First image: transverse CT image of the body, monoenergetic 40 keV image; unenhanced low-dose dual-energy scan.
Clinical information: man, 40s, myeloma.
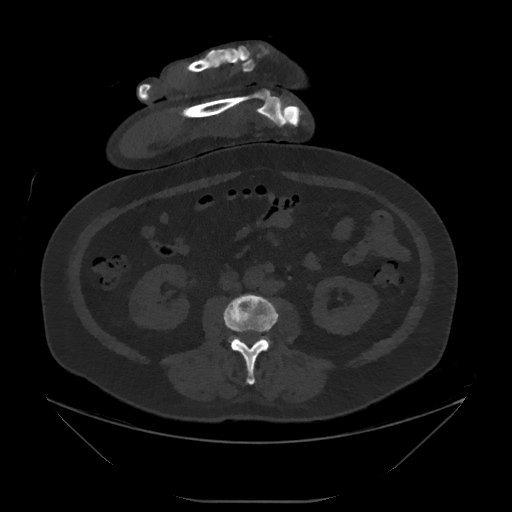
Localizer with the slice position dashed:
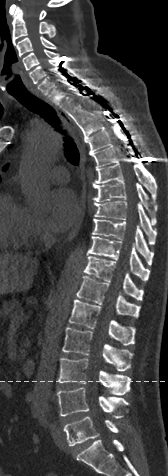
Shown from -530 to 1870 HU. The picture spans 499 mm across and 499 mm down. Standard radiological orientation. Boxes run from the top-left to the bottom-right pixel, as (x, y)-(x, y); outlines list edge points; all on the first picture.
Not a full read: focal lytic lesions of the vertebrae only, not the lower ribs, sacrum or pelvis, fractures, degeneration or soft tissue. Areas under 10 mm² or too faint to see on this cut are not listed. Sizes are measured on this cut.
Level: L3.
Vertebra: (224, 295)-(277, 383).
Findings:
No lytic lesion was outlined on this cut.